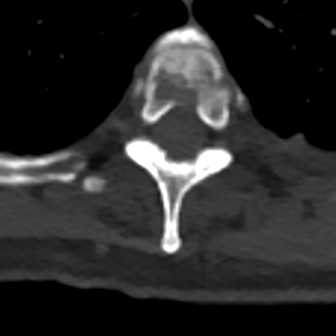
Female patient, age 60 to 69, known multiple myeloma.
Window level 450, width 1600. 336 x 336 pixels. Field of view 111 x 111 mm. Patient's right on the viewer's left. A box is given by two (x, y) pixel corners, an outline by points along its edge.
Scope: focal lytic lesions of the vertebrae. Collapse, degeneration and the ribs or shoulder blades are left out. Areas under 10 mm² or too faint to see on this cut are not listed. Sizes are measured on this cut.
Transverse CT image centered on the spine, virtual monoenergetic reconstruction at 40 keV; low-dose, no contrast.
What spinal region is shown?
Region: thoracic spine.
The slice cuts parts of T2, T3 and T4.
The vertebra's cross-section is at (126, 49)-(228, 252).
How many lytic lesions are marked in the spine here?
One lytic lesion.
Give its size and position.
16 mm lytic lesion, outline (163, 70) (174, 85) (181, 85) (195, 91) (193, 106) (184, 105) (174, 99) (155, 97) (158, 77).